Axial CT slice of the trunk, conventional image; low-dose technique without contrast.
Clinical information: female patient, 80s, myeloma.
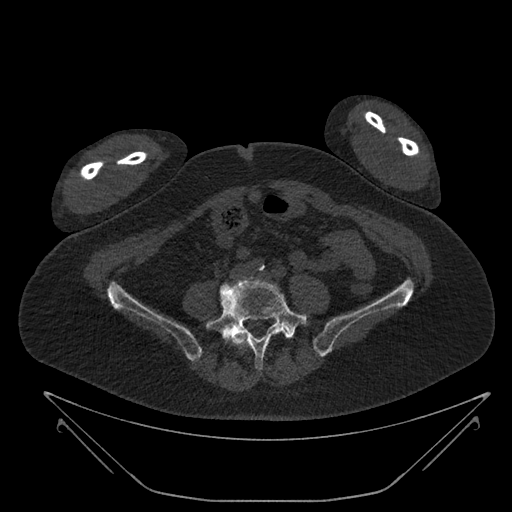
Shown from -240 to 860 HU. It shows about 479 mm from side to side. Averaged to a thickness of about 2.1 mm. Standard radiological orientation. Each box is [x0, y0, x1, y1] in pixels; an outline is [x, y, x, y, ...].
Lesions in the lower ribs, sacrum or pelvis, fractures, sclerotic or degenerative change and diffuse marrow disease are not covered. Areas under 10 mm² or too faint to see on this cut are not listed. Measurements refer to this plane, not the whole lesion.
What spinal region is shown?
Lumbar spine.
This is L5.
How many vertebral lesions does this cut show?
No focal lytic lesion is marked on this image.